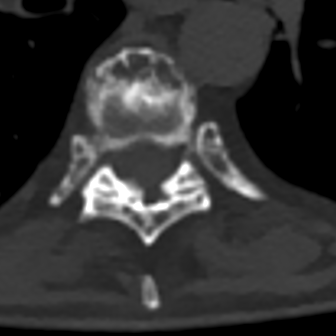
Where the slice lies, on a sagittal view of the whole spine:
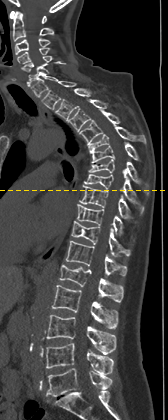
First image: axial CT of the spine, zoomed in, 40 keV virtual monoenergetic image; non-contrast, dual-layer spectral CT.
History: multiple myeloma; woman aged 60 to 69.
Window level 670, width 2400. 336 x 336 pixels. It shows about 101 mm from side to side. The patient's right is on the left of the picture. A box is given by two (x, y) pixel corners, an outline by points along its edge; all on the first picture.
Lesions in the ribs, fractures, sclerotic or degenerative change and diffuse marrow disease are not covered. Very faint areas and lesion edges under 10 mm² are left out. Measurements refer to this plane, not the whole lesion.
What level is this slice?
The slice cuts parts of T7, T8 and T9.
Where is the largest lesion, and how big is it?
Lytic lesion, 1.1 x 0.6 cm, seen as 2 separate areas, of which the first was measured, outline (133, 54) (147, 58) (147, 65) (132, 79) (119, 78) (113, 72) (113, 68) (117, 64) (126, 67) and outline (159, 61) (163, 61) (170, 74) (180, 82) (177, 87) (155, 71) (155, 65).